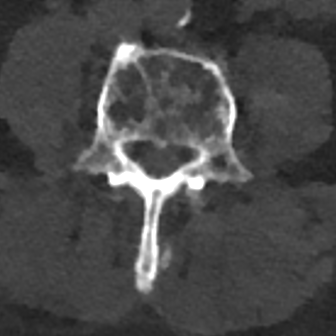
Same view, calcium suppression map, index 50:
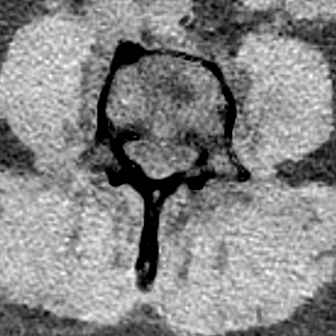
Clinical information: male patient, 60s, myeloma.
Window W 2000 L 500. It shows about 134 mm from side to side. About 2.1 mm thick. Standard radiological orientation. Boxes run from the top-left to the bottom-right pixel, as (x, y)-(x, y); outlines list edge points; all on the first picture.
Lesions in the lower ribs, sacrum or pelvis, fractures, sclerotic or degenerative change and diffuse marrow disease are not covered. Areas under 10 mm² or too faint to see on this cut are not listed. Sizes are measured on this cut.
Top picture: transverse CT image centered on the spine, virtual monoenergetic reconstruction at 40 keV; low-dose technique without contrast.
The slice lies in the lumbar spine.
The slice passes through L4.
The vertebra's cross-section is at (73, 43)-(250, 291).
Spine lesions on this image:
- Lytic lesion, 44 x 21 mm, seen as 4 separate areas, of which the first was measured, outline (152, 55) (161, 56) (169, 69) (173, 68) (176, 57) (198, 62) (214, 78) (214, 92) (219, 95) (214, 107) (214, 114) (221, 121) (219, 134) (212, 133) (201, 139) (200, 134) (181, 119) (184, 106) (197, 103) (202, 94) (198, 88) (193, 92) (186, 83) (170, 86) (169, 74) (164, 70) (160, 72) (160, 78) (152, 78) (139, 60), (108, 65)-(146, 129), (154, 118)-(168, 139) and (159, 96)-(172, 110).